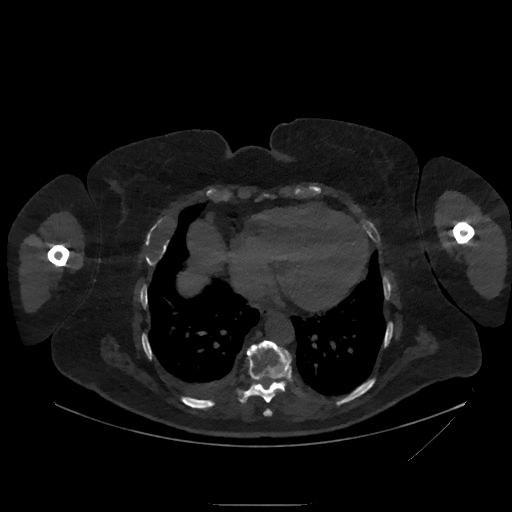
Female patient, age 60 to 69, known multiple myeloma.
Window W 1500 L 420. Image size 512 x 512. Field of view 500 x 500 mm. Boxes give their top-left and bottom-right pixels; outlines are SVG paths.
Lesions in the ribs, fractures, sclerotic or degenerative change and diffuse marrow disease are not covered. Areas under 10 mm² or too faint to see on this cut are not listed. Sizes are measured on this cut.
CT, axial slice, full field of view, 40 keV virtual monoenergetic image; unenhanced low-dose dual-energy scan.
Region: thoracic spine.
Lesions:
[{"label": "focal lytic lesion", "size": "31 mm", "location": "outline M269 348H271L278 355L279 357L277 358V360L279 362L272 367L268 364L261 372L255 375L252 371V368L256 366L254 365V362L251 358L253 353L259 360L263 352Z"}]